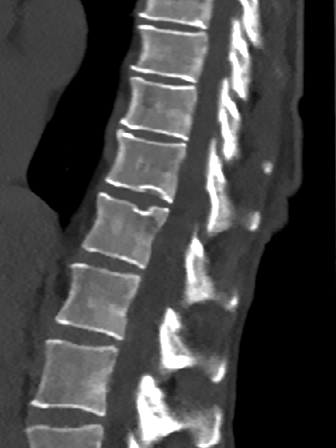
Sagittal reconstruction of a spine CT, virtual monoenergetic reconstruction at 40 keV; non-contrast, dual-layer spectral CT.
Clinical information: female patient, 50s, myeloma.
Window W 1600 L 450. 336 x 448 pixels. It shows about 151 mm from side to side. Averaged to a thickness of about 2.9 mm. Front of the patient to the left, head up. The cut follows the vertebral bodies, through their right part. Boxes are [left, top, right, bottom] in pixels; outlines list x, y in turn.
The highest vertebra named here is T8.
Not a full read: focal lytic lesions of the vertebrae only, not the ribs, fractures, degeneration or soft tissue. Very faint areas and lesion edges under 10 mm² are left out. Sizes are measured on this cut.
Levels shown: T8 to L3.
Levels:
T8: [140, 0, 259, 42]; T9: [132, 21, 250, 96]; T10: [121, 77, 269, 170]; T11: [106, 131, 259, 232]; T12: [82, 192, 237, 307]; L1: [56, 263, 224, 380]; L2: [32, 339, 222, 447]; L3: [26, 424, 137, 447]
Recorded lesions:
9 x 5 mm focal osteolytic lesion, at [142, 89, 152, 108].
Summary: one focal osteolytic lesion.